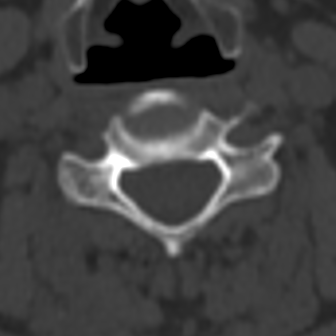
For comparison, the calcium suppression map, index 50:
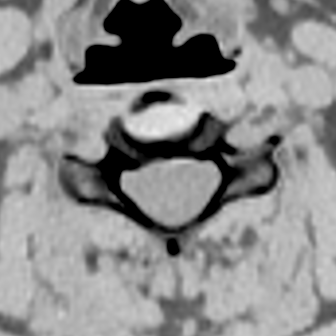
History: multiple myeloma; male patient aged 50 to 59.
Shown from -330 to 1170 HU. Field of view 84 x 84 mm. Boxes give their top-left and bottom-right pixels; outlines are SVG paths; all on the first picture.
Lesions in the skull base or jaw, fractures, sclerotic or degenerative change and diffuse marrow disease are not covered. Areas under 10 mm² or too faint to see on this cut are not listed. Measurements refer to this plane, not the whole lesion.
First image: axial CT of the spine, zoomed in, conventional reconstruction; low-dose, no contrast.
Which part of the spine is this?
Cervical spine.
The slice passes through C5.
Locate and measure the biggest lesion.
No lytic lesion is recorded on this cut.